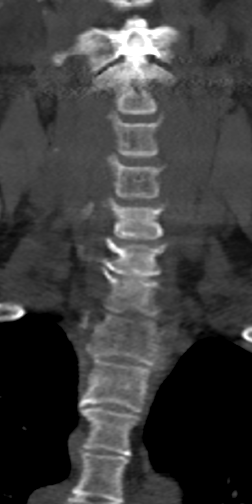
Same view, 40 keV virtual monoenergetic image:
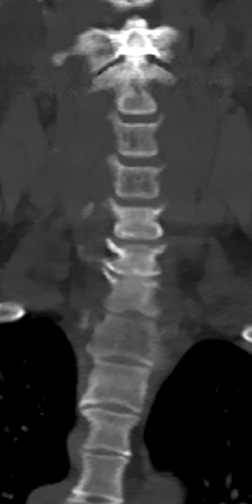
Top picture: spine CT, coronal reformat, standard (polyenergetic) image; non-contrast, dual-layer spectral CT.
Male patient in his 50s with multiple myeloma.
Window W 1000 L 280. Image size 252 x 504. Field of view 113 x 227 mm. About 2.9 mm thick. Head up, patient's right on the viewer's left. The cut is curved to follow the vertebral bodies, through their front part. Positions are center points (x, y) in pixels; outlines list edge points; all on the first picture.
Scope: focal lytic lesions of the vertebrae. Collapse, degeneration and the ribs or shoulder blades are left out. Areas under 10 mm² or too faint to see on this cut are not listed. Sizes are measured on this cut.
Vertebrae in view: C1 to T4.
Spine lesions on this image:
7 mm lytic lesion, seen as 2 separate areas, of which the first was measured, center (131, 184) and center (144, 185). 16 mm lytic lesion, at center (136, 339); mean about 110 HU.
In all, two lytic lesions on this image. Largest: 16 mm.